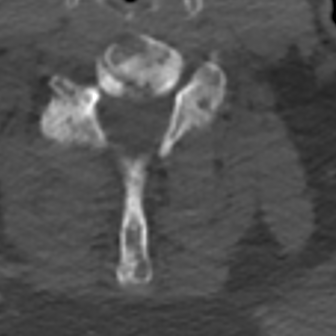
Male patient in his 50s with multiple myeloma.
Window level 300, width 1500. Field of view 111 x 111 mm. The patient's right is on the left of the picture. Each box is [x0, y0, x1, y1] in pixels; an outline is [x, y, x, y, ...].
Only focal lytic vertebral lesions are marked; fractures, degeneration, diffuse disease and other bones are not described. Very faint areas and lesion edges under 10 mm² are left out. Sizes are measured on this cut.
Transverse CT image centered on the spine, conventional reconstruction; unenhanced low-dose dual-energy scan.
Region: cervical spine.
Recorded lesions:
[{"label": "focal lytic lesion", "size": "0.8 x 0.6 cm", "location": "[120, 36, 142, 54]"}]